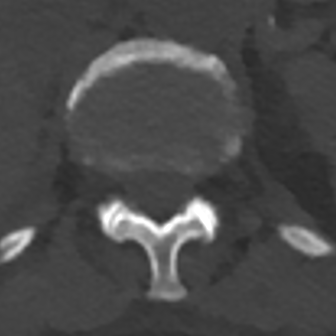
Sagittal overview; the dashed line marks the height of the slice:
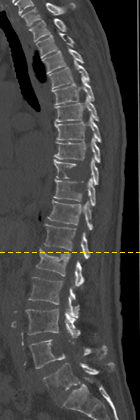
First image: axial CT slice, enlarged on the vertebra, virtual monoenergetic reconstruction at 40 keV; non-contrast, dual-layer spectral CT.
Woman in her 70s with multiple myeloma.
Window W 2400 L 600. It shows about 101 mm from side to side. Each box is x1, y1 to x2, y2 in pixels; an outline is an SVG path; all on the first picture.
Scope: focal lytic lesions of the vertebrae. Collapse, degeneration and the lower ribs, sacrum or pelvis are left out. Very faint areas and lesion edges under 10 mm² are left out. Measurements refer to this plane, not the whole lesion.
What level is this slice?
Levels in the slice: T12 and L1.
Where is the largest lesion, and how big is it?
No focal lytic lesion is marked on this image.